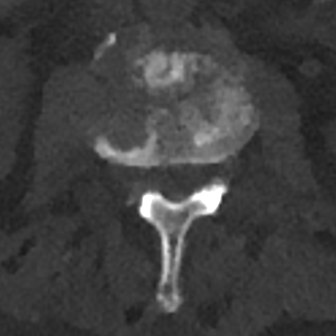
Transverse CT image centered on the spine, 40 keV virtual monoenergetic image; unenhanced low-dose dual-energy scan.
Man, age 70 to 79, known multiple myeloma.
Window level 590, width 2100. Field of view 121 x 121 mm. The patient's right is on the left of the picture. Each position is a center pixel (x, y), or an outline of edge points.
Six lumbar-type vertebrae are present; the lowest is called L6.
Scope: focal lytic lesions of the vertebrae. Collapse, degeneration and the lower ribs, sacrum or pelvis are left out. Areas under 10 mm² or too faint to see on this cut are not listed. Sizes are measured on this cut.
Lumbar spine.
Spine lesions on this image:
No lytic lesion is recorded on this cut.